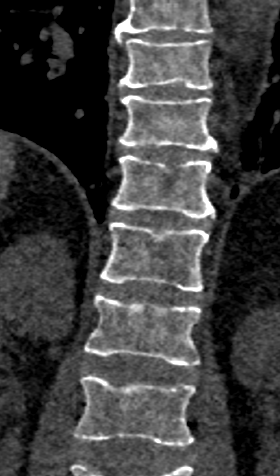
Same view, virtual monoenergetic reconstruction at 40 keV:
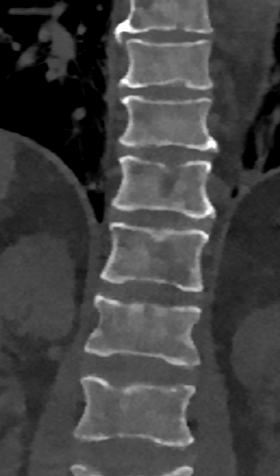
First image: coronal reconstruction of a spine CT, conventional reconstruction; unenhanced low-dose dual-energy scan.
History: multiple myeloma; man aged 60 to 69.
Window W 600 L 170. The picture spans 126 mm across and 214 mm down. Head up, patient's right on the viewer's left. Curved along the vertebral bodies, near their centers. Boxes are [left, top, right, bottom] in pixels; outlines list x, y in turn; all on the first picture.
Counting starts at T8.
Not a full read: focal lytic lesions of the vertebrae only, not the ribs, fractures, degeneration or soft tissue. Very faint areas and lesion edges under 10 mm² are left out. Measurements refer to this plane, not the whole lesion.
The image shows T8 to L3.
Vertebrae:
T8: [115, 0, 212, 36]; T9: [116, 37, 212, 88]; T10: [120, 96, 216, 149]; T11: [111, 156, 214, 217]; T12: [100, 223, 208, 291]; L1: [85, 295, 199, 365]; L2: [74, 376, 195, 445]; L3: [72, 465, 192, 475]
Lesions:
Focal lytic lesion, 6 by 4 mm, at [132, 16, 140, 27].
Focal lytic lesion, partly visible, at [135, 0, 151, 9].
Focal lytic lesion, 13 by 10 mm, at [133, 102, 159, 125]; attenuation near 80 HU.
Focal lytic lesion, 15 by 7 mm, at [160, 169, 179, 196]; attenuation near 50 HU.
Focal lytic lesion, 23 by 11 mm, outline [161, 243, 171, 243, 173, 246, 166, 251, 169, 254, 169, 258, 173, 260, 170, 264, 174, 267, 184, 268, 188, 272, 188, 285, 183, 286, 177, 282, 169, 282, 163, 276, 162, 273, 170, 264, 162, 259, 163, 253, 158, 253]; attenuation near 60 HU.